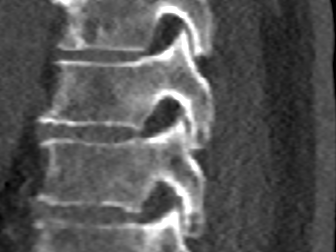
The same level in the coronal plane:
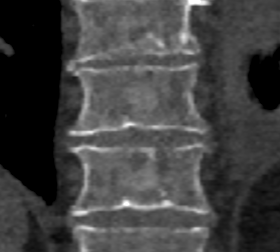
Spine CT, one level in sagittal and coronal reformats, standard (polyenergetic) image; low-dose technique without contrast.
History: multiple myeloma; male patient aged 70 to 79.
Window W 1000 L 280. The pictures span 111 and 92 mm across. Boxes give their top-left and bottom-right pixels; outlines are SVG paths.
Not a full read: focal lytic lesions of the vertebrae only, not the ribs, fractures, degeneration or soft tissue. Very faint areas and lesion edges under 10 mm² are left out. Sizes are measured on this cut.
Region: thoracic spine.
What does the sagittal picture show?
- Lytic lesion, 8 mm, at x1=85 y1=18 x2=99 y2=42.
- Lytic lesion, 11 mm, at x1=91 y1=75 x2=113 y2=104; mean about 70 HU.
- Lytic lesion, 7 mm, at x1=53 y1=232 x2=73 y2=242.
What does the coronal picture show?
Lytic lesion, 10 mm, at x1=170 y1=79 x2=183 y2=107.
Lytic lesion, 5 mm, seen as 2 separate areas, of which the first was measured, x1=83 y1=193 x2=95 y2=206 and x1=90 y1=178 x2=104 y2=186.
Lytic lesion, 6 mm, at x1=129 y1=153 x2=145 y2=170.
Lytic lesion, 7 mm, at x1=157 y1=154 x2=169 y2=175.
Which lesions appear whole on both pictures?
The lesion at x1=91 y1=75 x2=113 y2=104 (sagittal) is the one at x1=170 y1=79 x2=183 y2=107 (coronal): 7 mm front to back, 4 mm side to side, 10 mm tall.